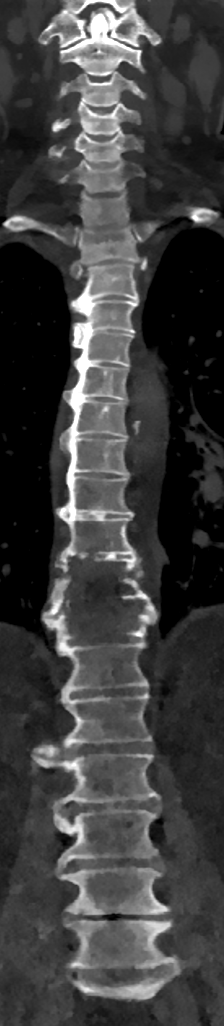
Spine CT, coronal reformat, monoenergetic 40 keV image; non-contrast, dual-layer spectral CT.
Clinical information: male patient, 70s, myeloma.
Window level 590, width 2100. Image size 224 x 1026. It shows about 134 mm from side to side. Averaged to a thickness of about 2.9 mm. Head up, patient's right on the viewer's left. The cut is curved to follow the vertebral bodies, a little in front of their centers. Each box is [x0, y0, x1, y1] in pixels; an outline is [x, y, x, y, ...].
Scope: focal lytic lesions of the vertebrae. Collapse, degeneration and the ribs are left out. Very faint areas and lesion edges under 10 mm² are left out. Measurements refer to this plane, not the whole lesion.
Vertebrae in view: C1 to L5.
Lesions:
Osteolytic lesion, 8 x 3 mm, at [84, 485, 93, 494]. 5 x 3 mm osteolytic lesion, at [89, 524, 95, 531]. Osteolytic lesion, 54 x 44 mm, outline [71, 561, 125, 562, 123, 571, 132, 573, 119, 576, 117, 580, 129, 585, 134, 592, 127, 591, 120, 597, 124, 601, 141, 600, 142, 609, 135, 604, 136, 610, 122, 611, 116, 617, 109, 611, 103, 626, 81, 633, 75, 625, 70, 632, 62, 607, 65, 604, 66, 611, 71, 611, 71, 600, 64, 600, 72, 580, 66, 573]. Osteolytic lesion, 8 x 6 mm, seen as 2 separate areas, of which the first was measured, [112, 666, 123, 676] and [100, 673, 107, 681]. 5 x 3 mm osteolytic lesion, at [125, 822, 132, 827].
In all, five osteolytic lesions on this image. Largest: 54 x 44 mm.